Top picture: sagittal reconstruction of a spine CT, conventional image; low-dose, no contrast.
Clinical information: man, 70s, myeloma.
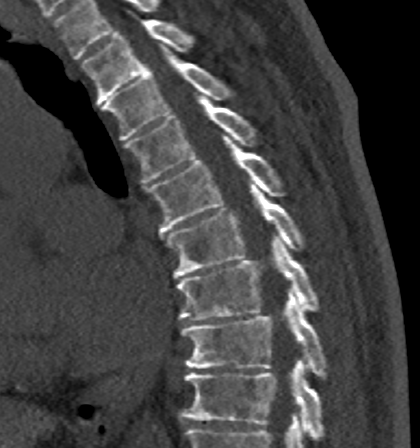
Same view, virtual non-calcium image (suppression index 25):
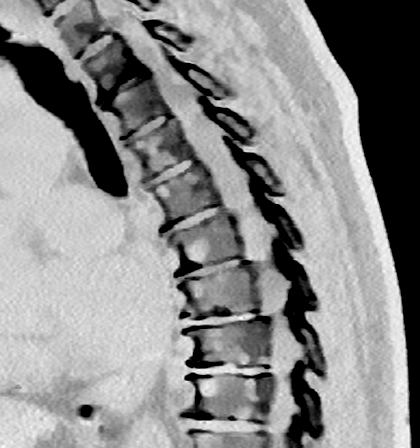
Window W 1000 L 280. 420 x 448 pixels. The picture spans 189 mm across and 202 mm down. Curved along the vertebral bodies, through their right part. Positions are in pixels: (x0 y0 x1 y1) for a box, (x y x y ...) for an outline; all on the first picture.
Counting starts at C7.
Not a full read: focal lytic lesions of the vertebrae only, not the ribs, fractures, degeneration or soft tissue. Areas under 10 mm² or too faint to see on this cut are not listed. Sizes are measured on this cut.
The image shows C7 to T10.
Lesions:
0.6 x 0.4 cm osteolytic lesion, at (95 59 105 69). Osteolytic lesion, 0.8 x 0.4 cm, at (148 138 157 155). Osteolytic lesion, 0.6 x 0.4 cm, at (156 186 168 197). Osteolytic lesion, 1.2 x 0.8 cm, outline (198 238 207 239 207 251 205 257 200 261 191 259 191 253 189 251 189 247 192 246 194 241). Osteolytic lesion, 0.6 x 0.4 cm, at (193 285 201 297). 1.0 x 0.3 cm osteolytic lesion, at (213 329 220 350). 0.5 x 0.4 cm osteolytic lesion, at (240 353 249 363). 0.8 x 0.7 cm osteolytic lesion, at (200 380 216 395). Osteolytic lesion, 0.6 x 0.5 cm, at (237 408 249 418). 1.0 x 0.5 cm osteolytic lesion, at (245 380 255 399).
In all, ten osteolytic lesions on this image. The largest measures 1.2 x 0.8 cm.